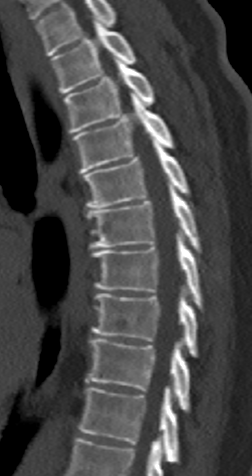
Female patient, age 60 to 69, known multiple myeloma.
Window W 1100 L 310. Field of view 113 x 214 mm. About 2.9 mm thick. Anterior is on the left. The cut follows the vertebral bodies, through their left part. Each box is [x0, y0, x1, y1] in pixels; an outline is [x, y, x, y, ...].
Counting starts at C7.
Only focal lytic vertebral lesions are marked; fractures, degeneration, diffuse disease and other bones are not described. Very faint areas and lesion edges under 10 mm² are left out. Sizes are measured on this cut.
Sagittal CT reformat of the spine, monoenergetic 80 keV image; unenhanced low-dose dual-energy scan.
The image shows C7 to T11.
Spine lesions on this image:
| Label | Size on this cut | Position |
|---|---|---|
| osteolytic lesion | 6 by 3 mm | [103, 222, 110, 232] |
| osteolytic lesion | 5 by 4 mm | [116, 320, 125, 329] |